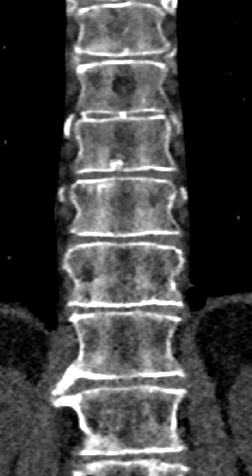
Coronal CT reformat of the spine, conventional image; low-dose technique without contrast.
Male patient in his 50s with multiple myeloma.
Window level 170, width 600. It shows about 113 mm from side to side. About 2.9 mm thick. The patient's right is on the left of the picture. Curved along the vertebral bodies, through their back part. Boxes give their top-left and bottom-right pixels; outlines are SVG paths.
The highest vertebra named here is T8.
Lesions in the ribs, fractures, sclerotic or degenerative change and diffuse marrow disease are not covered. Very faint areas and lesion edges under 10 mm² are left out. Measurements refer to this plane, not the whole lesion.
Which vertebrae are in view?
Levels shown: T8 to L3.
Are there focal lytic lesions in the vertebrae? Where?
- Osteolytic lesion, 13 x 8 mm, at x1=106 y1=8 x2=125 y2=34; attenuation near 50 HU.
- Osteolytic lesion, 11 x 8 mm, at x1=112 y1=76 x2=135 y2=92; attenuation near -30 HU.
- Osteolytic lesion, 10 x 7 mm, at x1=115 y1=128 x2=133 y2=146; attenuation near 20 HU.
- Osteolytic lesion, 6 x 4 mm, at x1=149 y1=195 x2=159 y2=205.
- Osteolytic lesion, 8 x 7 mm, at x1=80 y1=267 x2=95 y2=281.
- Osteolytic lesion, 12 x 7 mm, at x1=84 y1=326 x2=98 y2=352; attenuation near 50 HU.
- Osteolytic lesion, 6 x 4 mm, at x1=155 y1=331 x2=164 y2=343.
- Osteolytic lesion, 10 x 7 mm, at x1=89 y1=413 x2=107 y2=433; attenuation near -10 HU.